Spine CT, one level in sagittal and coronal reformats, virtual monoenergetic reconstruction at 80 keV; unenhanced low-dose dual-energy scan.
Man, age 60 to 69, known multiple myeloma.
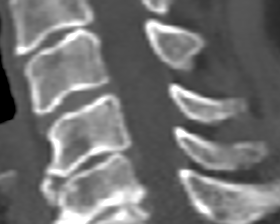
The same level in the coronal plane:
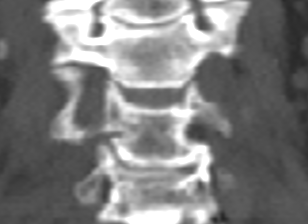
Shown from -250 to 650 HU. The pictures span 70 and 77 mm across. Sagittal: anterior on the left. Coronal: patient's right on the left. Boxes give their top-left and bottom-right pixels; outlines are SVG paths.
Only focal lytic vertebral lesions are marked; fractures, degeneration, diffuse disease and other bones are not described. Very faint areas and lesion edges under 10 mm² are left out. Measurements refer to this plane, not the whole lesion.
The pictures show the cervical spine.
Centered on C5. Also in view: C3, C4, C6 and C7.
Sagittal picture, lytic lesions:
Focal lytic lesion, 5 x 3 mm, at x1=44 y1=53 x2=59 y2=68.
Focal lytic lesion, 8 x 6 mm, outline M71 132L82 136L88 148L65 164L63 159L70 146L68 137Z.
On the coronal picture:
Focal lytic lesion, 11 x 7 mm, outline M154 122L166 125L158 137L163 152L151 156L135 154L141 135L151 129Z.
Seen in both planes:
Sagittal x1=63 y1=132 x2=88 y2=164 matches coronal x1=134 y1=122 x2=166 y2=156; AP 6 mm, transverse 8 mm, craniocaudal 9 mm.